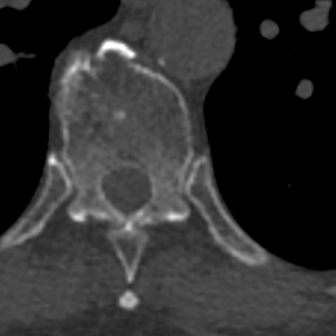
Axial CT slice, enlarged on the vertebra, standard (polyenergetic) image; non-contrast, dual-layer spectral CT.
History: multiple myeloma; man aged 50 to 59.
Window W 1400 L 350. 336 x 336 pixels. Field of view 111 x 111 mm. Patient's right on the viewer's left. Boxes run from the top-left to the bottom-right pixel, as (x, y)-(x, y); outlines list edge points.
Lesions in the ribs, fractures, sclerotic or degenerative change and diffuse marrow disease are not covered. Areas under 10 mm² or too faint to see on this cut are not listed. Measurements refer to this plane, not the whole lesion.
The slice lies in the thoracic spine.
Lesions:
Focal lytic lesion, 8 by 6 mm, at (81, 112)-(101, 131). 15 by 11 mm focal lytic lesion, outline (109, 53) (115, 53) (124, 62) (124, 71) (119, 74) (119, 84) (114, 93) (102, 81) (91, 87) (84, 83) (85, 74) (97, 82) (99, 80) (104, 69) (102, 62); attenuation near -10 HU.
Total: two focal lytic lesions. The largest measures 15 by 11 mm.